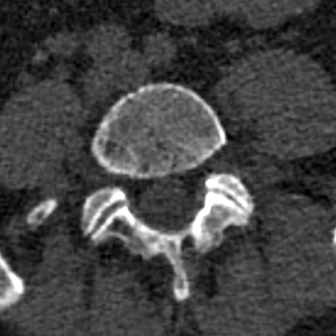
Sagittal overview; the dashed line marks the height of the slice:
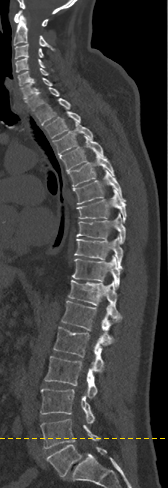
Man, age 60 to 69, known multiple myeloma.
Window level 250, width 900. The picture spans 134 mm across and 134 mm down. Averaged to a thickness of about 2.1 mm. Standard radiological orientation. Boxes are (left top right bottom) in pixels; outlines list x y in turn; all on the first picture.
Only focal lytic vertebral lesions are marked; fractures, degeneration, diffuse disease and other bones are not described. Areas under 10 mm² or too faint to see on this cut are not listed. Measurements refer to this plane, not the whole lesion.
First image: transverse CT image centered on the spine, conventional image; low-dose, no contrast.
Levels in the slice: L4 and L5.
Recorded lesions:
| Label | Size on this cut | Position |
|---|---|---|
| focal osteolytic lesion | 6 x 4 mm | (106 141 117 154) |